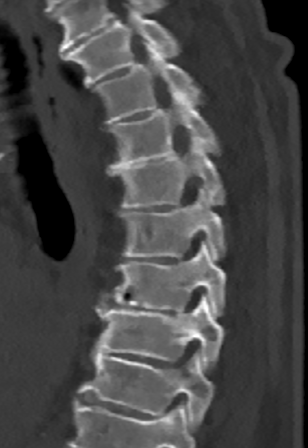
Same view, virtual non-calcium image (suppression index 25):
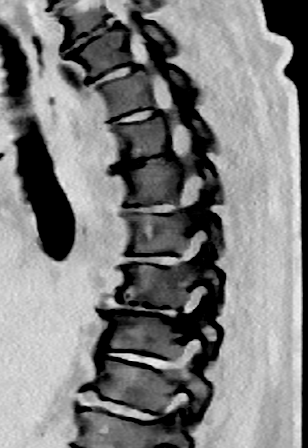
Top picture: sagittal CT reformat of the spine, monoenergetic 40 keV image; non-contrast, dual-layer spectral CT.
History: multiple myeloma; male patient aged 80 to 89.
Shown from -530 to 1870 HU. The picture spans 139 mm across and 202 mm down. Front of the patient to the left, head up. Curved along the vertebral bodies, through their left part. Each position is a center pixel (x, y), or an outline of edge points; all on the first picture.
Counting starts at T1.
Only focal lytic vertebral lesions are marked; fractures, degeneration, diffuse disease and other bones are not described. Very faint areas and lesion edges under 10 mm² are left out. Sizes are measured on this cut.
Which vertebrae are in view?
Levels shown: T1 to T10.
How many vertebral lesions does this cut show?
Two focal osteolytic lesions.
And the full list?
- 6 mm focal osteolytic lesion, at center (127, 293).
- 4 mm focal osteolytic lesion, at center (103, 428).